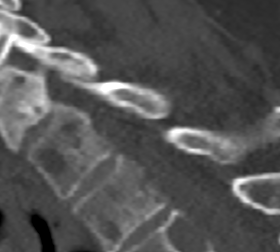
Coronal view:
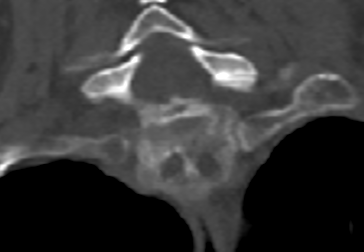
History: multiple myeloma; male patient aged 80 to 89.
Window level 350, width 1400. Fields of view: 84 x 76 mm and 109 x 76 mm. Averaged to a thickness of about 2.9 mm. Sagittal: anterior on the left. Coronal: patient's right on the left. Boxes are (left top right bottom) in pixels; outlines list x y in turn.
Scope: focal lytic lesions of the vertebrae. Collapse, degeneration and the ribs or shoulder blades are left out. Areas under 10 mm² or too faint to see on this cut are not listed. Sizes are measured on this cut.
Two enlarged CT reformats of a vertebra, sagittal then coronal, conventional reconstruction; low-dose, no contrast.
Region: cervical and thoracic spine.
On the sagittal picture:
- Lytic lesion, 10 x 7 mm, at (38 144 66 174); about -10 HU inside.
- Lytic lesion, 5 x 4 mm, at (61 121 76 133).
- Lytic lesion, 6 x 4 mm, at (106 221 118 240).
- Lytic lesion, partly visible, at (168 217 206 251); about 40 HU inside.
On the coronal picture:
- Lytic lesion, 8 x 6 mm, at (160 155 182 177).
- Lytic lesion, 10 x 8 mm, at (196 147 221 177); about -10 HU inside.
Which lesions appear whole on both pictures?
Sagittal (38 144 66 174) matches coronal (196 147 221 177).